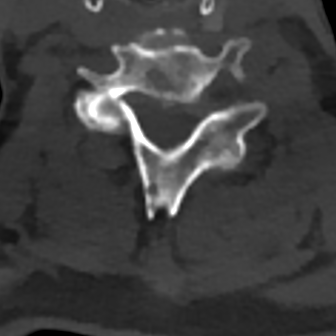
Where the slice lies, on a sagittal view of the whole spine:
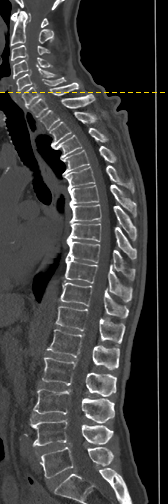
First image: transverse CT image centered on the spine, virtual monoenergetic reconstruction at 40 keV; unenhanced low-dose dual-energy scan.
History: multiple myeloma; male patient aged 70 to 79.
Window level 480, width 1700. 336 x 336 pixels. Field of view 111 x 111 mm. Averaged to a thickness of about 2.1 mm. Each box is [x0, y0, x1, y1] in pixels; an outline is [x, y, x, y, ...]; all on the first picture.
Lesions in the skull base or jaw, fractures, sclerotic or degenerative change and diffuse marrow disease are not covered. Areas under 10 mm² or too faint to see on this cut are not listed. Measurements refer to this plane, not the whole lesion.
The slice cuts parts of C6 and C7.
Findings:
Osteolytic lesion, 1.0 x 0.5 cm, at [146, 69, 172, 90].